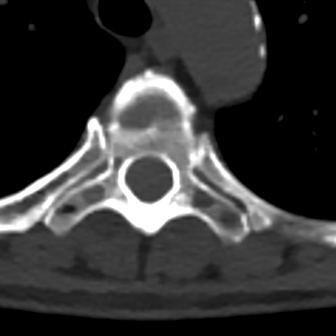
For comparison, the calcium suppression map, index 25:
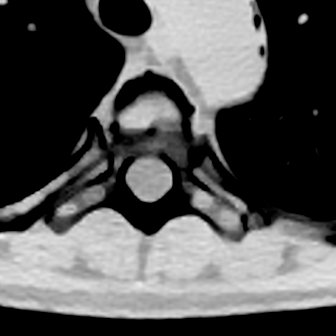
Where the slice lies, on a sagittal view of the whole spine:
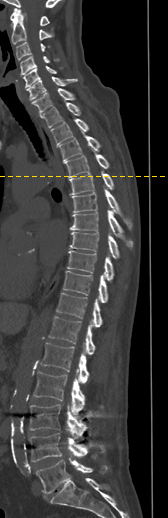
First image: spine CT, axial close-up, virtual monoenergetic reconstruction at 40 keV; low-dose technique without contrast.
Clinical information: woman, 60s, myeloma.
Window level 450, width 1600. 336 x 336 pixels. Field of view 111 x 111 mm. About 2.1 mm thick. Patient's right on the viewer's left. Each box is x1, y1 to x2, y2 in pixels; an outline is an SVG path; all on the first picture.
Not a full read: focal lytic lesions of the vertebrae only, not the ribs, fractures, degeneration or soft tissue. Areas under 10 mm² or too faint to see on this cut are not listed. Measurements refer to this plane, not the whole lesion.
Levels in the slice: T4 and T5.
Spine lesions on this image:
No lytic lesion was outlined on this cut.